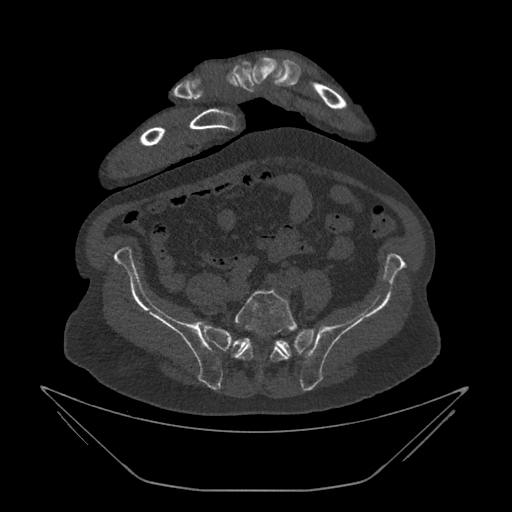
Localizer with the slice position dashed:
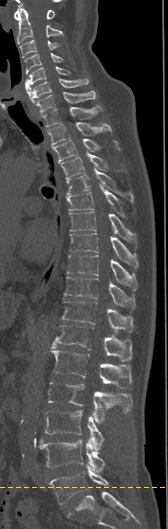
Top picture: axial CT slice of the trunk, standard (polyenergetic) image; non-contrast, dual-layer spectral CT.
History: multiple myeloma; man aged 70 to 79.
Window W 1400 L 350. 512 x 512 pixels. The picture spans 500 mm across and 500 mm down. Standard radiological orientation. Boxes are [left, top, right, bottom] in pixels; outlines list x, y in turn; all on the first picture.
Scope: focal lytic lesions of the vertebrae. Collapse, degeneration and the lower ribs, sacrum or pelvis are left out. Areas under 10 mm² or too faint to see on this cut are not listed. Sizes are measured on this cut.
This is L5.
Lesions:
[{"label": "focal osteolytic lesion", "size": "16 x 10 mm", "location": "[240, 310, 252, 324]", "density": "about 50 HU inside"},
{"label": "focal osteolytic lesion", "size": "14 x 8 mm", "location": "in 2 parts (size of the first), [253, 294, 265, 303] and [262, 305, 268, 313]", "density": "about 30 HU inside"},
{"label": "focal osteolytic lesion", "size": "8 x 6 mm", "location": "[267, 294, 274, 300]"},
{"label": "focal osteolytic lesion", "size": "6 x 6 mm", "location": "[276, 317, 281, 322]"}]